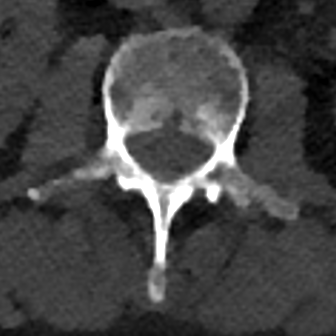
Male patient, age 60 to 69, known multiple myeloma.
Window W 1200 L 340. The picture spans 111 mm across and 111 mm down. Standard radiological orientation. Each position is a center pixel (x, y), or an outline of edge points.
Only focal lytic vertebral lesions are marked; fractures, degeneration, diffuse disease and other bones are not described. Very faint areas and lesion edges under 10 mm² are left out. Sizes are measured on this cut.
Axial CT of the spine, zoomed in, 40 keV virtual monoenergetic image; unenhanced low-dose dual-energy scan.
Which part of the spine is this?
The slice lies in the lumbar spine.
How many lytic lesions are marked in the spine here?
Two focal lytic lesions.
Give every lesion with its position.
- 8 mm focal lytic lesion, at center (119, 91).
- 15 mm focal lytic lesion, at center (224, 90).